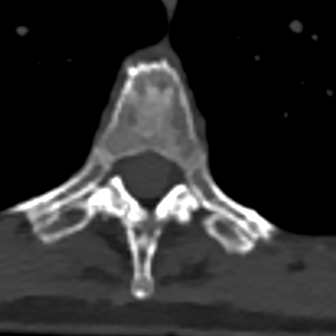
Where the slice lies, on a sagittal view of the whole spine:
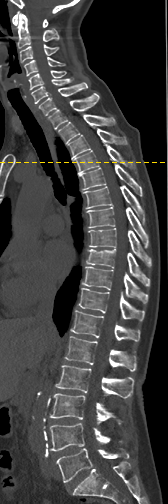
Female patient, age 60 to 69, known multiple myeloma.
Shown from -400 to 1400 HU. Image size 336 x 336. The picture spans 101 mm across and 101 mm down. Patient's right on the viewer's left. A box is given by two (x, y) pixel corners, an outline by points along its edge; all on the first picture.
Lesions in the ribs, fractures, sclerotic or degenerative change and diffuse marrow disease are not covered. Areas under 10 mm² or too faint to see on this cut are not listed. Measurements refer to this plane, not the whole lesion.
Top picture: transverse CT image centered on the spine, 40 keV virtual monoenergetic image; non-contrast, dual-layer spectral CT.
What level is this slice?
Levels in the slice: T4 and T5.
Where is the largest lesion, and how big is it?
Focal osteolytic lesion, 7 x 5 mm, at (170, 107)-(185, 129).